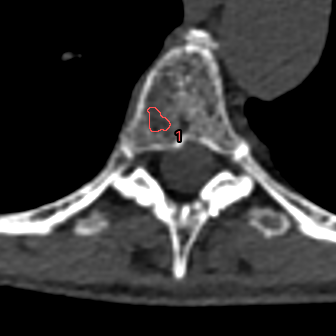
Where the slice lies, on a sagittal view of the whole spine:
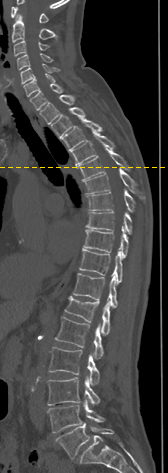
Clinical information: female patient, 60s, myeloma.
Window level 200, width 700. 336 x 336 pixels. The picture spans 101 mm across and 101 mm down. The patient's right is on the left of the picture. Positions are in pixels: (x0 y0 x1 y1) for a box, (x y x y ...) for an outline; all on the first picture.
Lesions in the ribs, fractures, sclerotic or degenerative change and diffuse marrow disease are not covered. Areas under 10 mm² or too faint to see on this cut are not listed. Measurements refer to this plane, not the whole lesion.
First image: axial CT slice, enlarged on the vertebra, conventional image; non-contrast, dual-layer spectral CT.
The slice cuts parts of T5 and T6.
T5 lies at (121 30 250 276).
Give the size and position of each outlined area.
1. Osteolytic lesion, 8 mm, at (148 108 169 130).